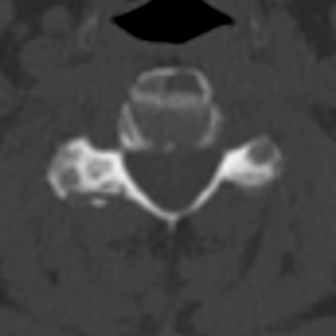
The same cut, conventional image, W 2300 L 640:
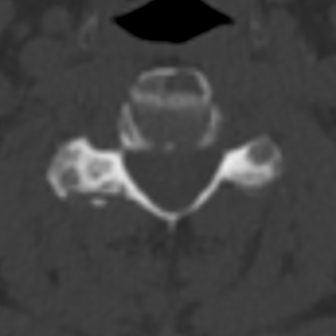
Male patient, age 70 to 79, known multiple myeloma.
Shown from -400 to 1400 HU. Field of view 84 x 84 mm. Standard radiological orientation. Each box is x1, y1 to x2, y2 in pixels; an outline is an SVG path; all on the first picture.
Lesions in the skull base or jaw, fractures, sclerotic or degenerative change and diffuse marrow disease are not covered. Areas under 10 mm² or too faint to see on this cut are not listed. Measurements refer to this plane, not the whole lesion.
Top picture: axial CT of the spine, zoomed in, monoenergetic 80 keV image; low-dose technique without contrast.
Region: cervical spine.
Levels in the slice: C4 and C5.
Lesions:
9 by 4 mm osteolytic lesion, at x1=164 y1=75 x2=198 y2=92.
Summary: one osteolytic lesion.